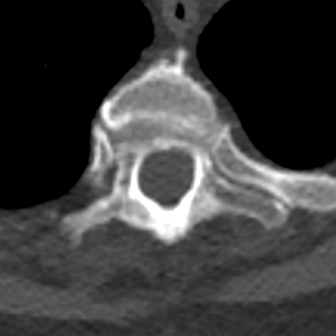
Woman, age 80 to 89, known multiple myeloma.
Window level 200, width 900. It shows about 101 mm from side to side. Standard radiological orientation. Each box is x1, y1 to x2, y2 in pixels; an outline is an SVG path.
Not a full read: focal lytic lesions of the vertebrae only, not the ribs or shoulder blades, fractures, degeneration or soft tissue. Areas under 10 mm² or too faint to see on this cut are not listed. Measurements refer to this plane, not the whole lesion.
Spine CT, axial close-up, monoenergetic 80 keV image; low-dose technique without contrast.
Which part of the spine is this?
Region: thoracic spine.
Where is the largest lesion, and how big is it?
No focal lytic lesion is marked on this image.